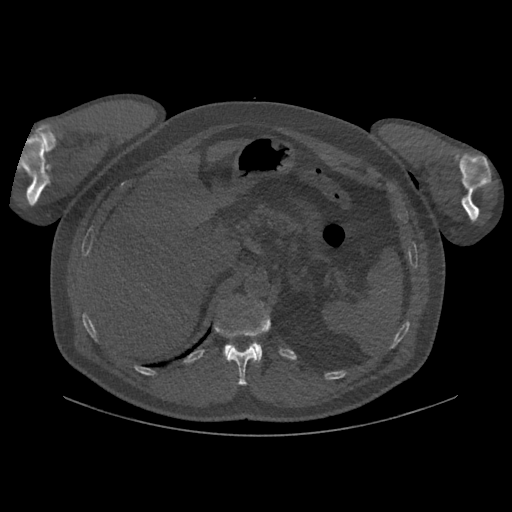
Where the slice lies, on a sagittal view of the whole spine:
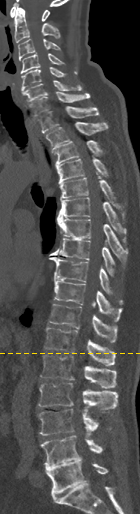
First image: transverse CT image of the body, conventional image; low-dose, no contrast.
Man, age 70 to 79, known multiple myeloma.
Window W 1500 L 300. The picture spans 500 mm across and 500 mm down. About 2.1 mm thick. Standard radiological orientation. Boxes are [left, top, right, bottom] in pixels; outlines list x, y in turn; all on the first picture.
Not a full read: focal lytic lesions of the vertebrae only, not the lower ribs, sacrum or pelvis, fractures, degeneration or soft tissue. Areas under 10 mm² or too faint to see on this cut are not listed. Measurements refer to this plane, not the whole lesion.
Levels in the slice: T12 and L1.
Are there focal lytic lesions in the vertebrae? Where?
No focal lytic lesion is marked on this image.